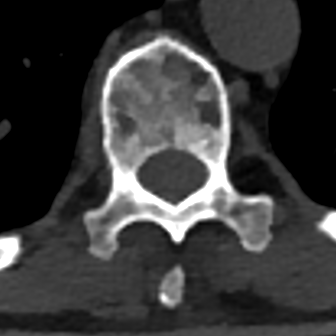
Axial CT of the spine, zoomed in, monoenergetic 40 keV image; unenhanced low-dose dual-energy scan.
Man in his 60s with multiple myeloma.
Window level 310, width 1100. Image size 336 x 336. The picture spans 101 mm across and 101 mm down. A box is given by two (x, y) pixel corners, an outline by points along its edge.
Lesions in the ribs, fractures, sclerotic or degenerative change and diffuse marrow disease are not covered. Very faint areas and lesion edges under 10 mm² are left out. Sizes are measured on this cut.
The slice lies in the thoracic spine.
The slice cuts parts of T9 and T10.
T10 lies at (87, 36)-(271, 256).
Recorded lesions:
[{"label": "focal osteolytic lesion", "size": "13 mm", "location": "outline (118, 91) (124, 95) (123, 113) (135, 123) (131, 132) (120, 132) (119, 121) (114, 116) (118, 108) (113, 105) (111, 98)"},
{"label": "focal osteolytic lesion", "size": "15 mm", "location": "outline (167, 52) (175, 52) (188, 61) (195, 62) (208, 75) (206, 83) (195, 89) (191, 82) (191, 73) (184, 69) (176, 71) (172, 77) (162, 73) (162, 63)"},
{"label": "focal osteolytic lesion", "size": "10 mm", "location": "outline (211, 99) (216, 102) (219, 109) (218, 126) (203, 123) (201, 113) (194, 104) (196, 101)"}]